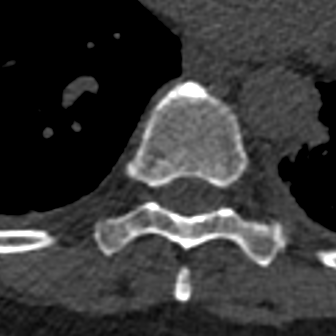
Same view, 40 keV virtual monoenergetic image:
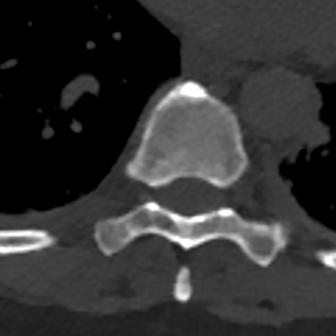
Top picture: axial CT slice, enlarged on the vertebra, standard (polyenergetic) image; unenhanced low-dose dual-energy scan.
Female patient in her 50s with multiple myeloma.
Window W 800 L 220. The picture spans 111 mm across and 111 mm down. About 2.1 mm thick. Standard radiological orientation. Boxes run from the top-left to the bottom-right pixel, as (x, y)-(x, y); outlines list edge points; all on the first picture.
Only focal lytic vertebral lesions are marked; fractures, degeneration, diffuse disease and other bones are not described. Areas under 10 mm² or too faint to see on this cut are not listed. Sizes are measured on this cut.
Thoracic spine.
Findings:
No lytic lesion was outlined on this cut.